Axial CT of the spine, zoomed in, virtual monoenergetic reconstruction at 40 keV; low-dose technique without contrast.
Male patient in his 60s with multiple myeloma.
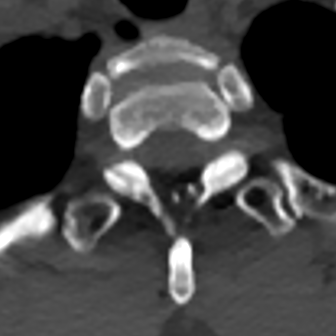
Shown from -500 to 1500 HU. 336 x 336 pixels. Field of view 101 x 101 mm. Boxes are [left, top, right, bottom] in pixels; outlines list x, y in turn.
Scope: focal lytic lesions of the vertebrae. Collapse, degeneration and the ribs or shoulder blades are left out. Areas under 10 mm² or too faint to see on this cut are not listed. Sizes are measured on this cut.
The slice lies in the thoracic spine.
Spine lesions on this image:
No focal lytic lesion is marked on this image.